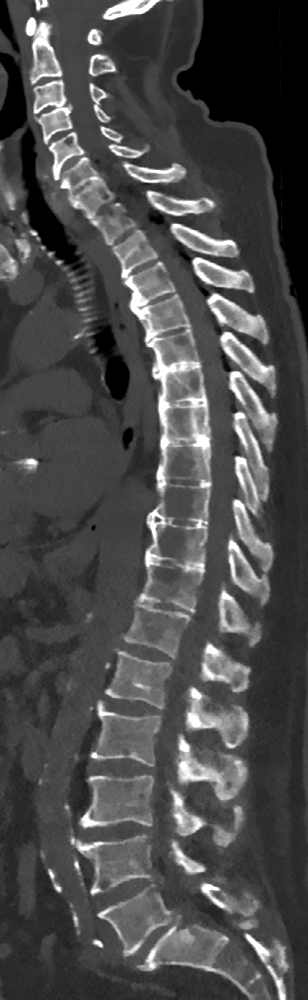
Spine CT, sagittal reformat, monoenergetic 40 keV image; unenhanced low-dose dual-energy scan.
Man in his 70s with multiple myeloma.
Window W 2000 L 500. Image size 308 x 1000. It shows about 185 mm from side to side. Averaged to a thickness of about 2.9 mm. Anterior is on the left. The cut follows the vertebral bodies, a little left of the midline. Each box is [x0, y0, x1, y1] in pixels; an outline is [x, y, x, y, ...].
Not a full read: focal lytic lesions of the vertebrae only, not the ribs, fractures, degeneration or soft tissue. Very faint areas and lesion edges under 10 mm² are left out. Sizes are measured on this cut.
Levels shown: C1 to L5.
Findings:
6 x 4 mm focal lytic lesion, at [65, 137, 71, 147]. 5 x 4 mm focal lytic lesion, at [121, 219, 128, 225]. 8 x 6 mm focal lytic lesion, at [156, 269, 168, 278]. Focal lytic lesion, 8 x 5 mm, at [175, 336, 187, 344]. Focal lytic lesion, 7 x 5 mm, at [190, 379, 198, 389]. 10 x 8 mm focal lytic lesion, at [173, 409, 187, 422]. 16 x 13 mm focal lytic lesion, at [170, 453, 194, 475]. 22 x 18 mm focal lytic lesion, outline [171, 487, 188, 488, 193, 491, 193, 501, 190, 505, 192, 513, 189, 516, 178, 517, 167, 515, 164, 494, 165, 491]. 20 x 16 mm focal lytic lesion, outline [165, 527, 179, 528, 184, 532, 185, 549, 181, 552, 180, 557, 162, 555, 159, 547, 159, 537, 161, 531]. Focal lytic lesion, 17 x 10 mm, at [154, 567, 181, 583]. 6 x 5 mm focal lytic lesion, at [100, 881, 109, 888].
In all, eleven focal lytic lesions on this image.